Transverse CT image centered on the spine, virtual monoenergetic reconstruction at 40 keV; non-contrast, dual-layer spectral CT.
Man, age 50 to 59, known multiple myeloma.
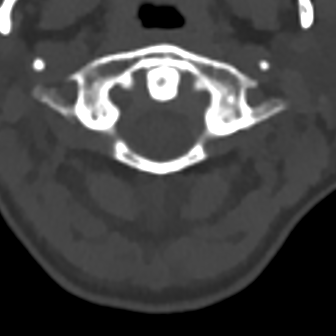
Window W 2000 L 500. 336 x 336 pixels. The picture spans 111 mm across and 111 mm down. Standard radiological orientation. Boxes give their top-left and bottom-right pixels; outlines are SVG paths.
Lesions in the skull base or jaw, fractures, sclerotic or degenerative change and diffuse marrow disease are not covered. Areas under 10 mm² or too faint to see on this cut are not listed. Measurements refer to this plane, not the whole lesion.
Levels in the slice: C1 and C2.
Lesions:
No lytic lesion is recorded on this cut.